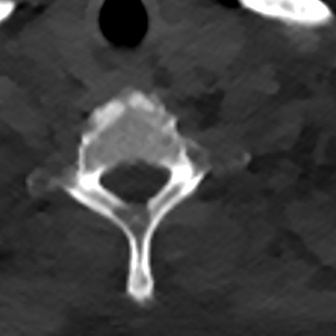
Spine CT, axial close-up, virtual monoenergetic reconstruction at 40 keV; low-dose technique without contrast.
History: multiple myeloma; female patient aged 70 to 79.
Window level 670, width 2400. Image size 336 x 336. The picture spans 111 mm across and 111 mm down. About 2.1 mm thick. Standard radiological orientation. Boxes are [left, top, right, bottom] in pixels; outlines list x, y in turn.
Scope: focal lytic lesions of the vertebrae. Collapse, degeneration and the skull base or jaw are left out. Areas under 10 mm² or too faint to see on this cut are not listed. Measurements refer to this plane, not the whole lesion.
Cervical spine.
Vertebra: [29, 118, 249, 300].
Findings:
No lytic lesion was outlined on this cut.